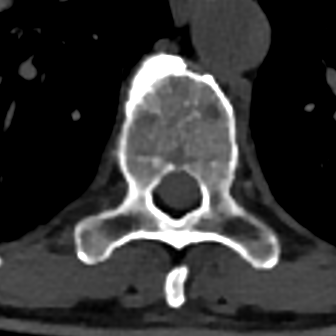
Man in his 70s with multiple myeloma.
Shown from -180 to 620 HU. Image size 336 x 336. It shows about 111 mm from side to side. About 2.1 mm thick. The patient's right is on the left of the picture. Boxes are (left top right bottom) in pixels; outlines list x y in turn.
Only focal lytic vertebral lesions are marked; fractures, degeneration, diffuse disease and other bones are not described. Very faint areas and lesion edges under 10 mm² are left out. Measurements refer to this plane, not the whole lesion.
Transverse CT image centered on the spine, monoenergetic 40 keV image; low-dose, no contrast.
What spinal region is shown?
Region: thoracic spine.
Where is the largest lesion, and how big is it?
Lytic lesion, 5 x 3 mm, at (207 105 217 118).